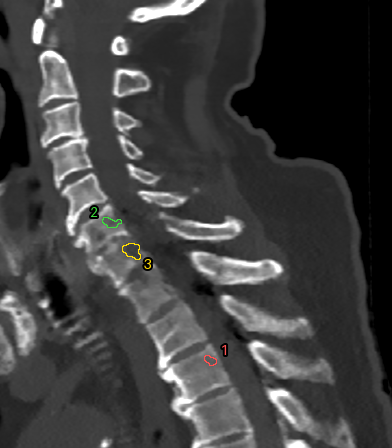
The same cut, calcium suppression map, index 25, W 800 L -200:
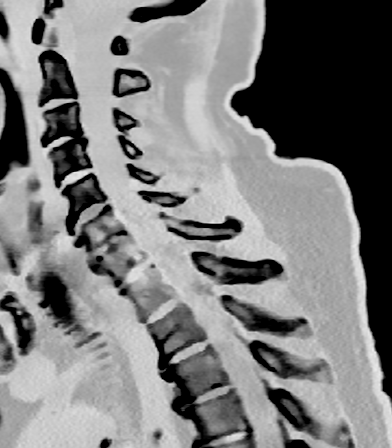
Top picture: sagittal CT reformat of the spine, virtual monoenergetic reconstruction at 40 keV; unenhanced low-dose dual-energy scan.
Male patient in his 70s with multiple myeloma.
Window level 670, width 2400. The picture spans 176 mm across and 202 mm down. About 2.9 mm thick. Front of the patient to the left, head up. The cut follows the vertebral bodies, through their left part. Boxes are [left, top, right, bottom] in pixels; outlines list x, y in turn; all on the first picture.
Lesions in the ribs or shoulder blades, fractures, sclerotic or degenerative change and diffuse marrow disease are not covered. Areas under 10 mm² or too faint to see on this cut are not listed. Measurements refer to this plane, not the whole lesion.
Vertebrae in view: C1 to T5.
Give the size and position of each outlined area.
1. 0.5 x 0.3 cm focal osteolytic lesion, at [205, 356, 215, 364].
2. 0.8 x 0.4 cm focal osteolytic lesion, at [103, 218, 120, 226].
3. 0.9 x 0.6 cm focal osteolytic lesion, at [123, 244, 139, 258].